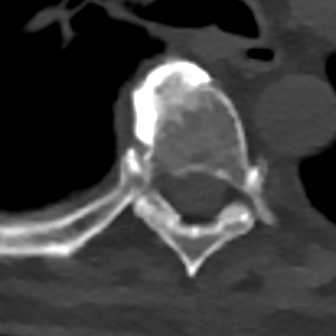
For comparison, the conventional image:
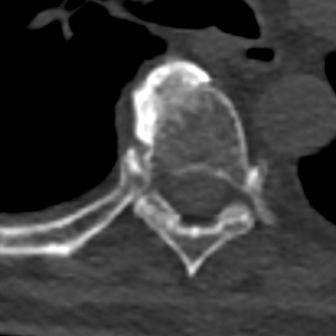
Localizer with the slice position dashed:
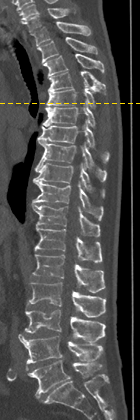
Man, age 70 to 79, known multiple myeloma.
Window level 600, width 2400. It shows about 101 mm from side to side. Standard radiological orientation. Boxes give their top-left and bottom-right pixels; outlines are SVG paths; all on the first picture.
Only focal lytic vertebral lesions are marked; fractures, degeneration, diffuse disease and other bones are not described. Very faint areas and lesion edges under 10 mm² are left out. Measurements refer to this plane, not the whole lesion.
Top picture: axial CT slice, enlarged on the vertebra, virtual monoenergetic reconstruction at 40 keV; low-dose technique without contrast.
Levels in the slice: T5 and T6.
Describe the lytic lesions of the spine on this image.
| Finding | Size | Location |
|---|---|---|
| lytic lesion | 8 mm | x1=154 y1=156 x2=169 y2=178 |